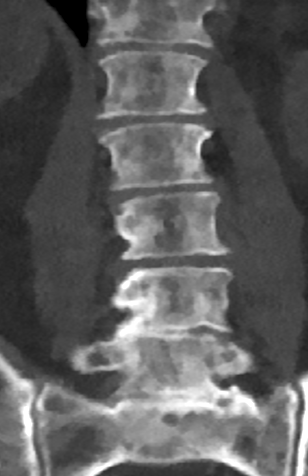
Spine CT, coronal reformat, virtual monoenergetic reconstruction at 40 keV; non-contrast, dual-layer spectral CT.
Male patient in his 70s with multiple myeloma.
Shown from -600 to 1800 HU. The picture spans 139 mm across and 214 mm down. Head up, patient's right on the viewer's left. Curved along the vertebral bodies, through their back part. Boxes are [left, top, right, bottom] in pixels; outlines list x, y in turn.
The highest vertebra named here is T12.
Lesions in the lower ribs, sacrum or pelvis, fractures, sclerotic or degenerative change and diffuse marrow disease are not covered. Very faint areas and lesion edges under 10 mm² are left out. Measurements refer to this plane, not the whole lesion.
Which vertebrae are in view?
Vertebrae in view: T12 to L5.
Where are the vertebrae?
T12: [96, 0, 215, 44]
L1: [98, 53, 206, 117]
L2: [101, 124, 210, 188]
L3: [116, 192, 225, 258]
L4: [114, 267, 231, 331]
L5: [72, 329, 251, 399]
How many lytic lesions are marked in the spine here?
Three lytic lesions.
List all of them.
- 8 x 6 mm lytic lesion, at [147, 57, 162, 73].
- 16 x 7 mm lytic lesion, outline [162, 278, 169, 278, 178, 284, 176, 295, 180, 301, 180, 306, 175, 311, 170, 310, 170, 296, 172, 293, 161, 282].
- 5 x 3 mm lytic lesion, at [159, 339, 168, 349].